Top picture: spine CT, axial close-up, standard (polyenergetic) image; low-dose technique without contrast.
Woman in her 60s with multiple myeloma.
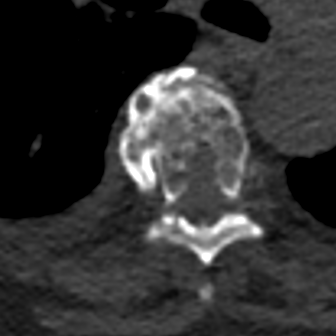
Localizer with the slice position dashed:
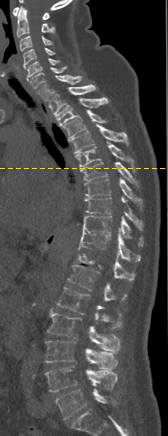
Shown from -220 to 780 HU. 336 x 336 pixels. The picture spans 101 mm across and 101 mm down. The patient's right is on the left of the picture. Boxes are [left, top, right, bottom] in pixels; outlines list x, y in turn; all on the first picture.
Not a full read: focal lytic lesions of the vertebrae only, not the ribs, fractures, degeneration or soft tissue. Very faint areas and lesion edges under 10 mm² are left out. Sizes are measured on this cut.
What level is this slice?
The slice passes through T6.
Vertebra: [120, 68, 262, 262].
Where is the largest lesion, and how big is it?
1.8 x 1.2 cm focal osteolytic lesion, outline [199, 140, 208, 143, 216, 157, 213, 164, 216, 177, 208, 184, 189, 184, 183, 181, 173, 187, 168, 186, 164, 173, 186, 172, 188, 158, 194, 154].
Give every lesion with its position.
- 1.8 x 1.2 cm focal osteolytic lesion, outline [199, 140, 208, 143, 216, 157, 213, 164, 216, 177, 208, 184, 189, 184, 183, 181, 173, 187, 168, 186, 164, 173, 186, 172, 188, 158, 194, 154].
- 0.5 x 0.4 cm focal osteolytic lesion, in 2 parts (size of the first), [224, 128, 239, 142] and [205, 107, 226, 118].